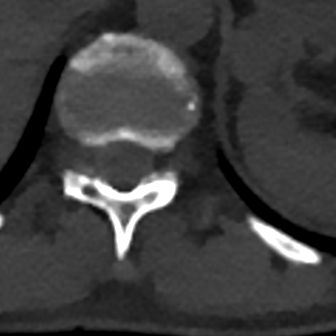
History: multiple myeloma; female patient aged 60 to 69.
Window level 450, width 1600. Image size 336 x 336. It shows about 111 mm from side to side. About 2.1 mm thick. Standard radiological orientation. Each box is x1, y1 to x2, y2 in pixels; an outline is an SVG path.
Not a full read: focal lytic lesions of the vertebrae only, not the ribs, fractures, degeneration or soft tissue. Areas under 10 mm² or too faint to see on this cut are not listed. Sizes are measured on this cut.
Transverse CT image centered on the spine, 40 keV virtual monoenergetic image; unenhanced low-dose dual-energy scan.
Thoracic spine.
Spine lesions on this image:
No lytic lesion was outlined on this cut.